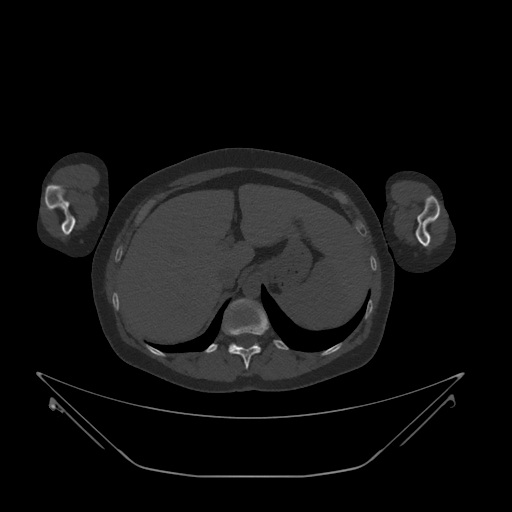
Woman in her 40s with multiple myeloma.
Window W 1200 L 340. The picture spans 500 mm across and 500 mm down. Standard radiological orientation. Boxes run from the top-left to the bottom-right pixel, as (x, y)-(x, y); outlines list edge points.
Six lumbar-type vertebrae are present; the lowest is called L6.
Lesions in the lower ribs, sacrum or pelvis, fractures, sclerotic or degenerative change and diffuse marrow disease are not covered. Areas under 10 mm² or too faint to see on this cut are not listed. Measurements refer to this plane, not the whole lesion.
Transverse CT image of the body, monoenergetic 80 keV image; low-dose, no contrast.
The slice lies in the thoracic and lumbar spine.
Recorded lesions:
No focal lytic lesion is marked on this image.